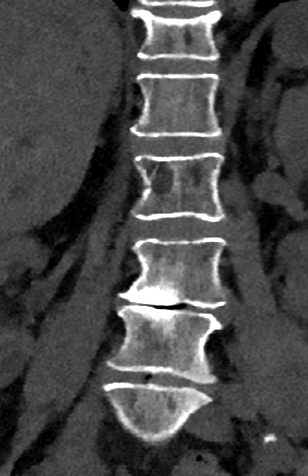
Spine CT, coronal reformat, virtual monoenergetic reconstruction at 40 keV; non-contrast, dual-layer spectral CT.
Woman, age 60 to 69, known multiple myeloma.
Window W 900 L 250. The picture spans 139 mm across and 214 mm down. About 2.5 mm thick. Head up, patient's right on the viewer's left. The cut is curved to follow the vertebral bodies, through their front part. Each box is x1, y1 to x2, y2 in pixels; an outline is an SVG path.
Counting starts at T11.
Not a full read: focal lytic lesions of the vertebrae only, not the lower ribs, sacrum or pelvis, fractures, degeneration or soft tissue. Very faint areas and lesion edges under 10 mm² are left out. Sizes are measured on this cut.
The image shows T11 to L5.
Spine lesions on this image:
Focal lytic lesion, 9 by 4 mm, at x1=183 y1=27 x2=193 y2=45. 15 by 11 mm focal lytic lesion, at x1=148 y1=163 x2=173 y2=196. Focal lytic lesion, 9 by 6 mm, at x1=190 y1=167 x2=204 y2=184.
In all, three focal lytic lesions on this image. The largest measures 15 by 11 mm.